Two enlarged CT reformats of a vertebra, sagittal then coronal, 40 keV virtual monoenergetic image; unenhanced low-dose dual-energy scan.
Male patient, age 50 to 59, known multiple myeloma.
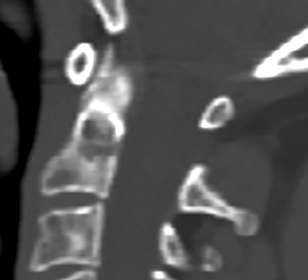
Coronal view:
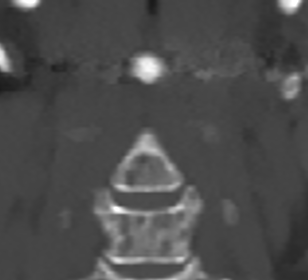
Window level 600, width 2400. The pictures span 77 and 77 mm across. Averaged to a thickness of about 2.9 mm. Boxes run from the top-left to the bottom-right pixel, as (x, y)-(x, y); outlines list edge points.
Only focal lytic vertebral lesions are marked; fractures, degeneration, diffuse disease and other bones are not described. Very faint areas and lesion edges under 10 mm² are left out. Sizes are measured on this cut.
Region: cervical spine.
The pictures are centered on C2. Also in view: C1, C3 and C4.
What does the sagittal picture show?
8 x 4 mm osteolytic lesion, at (46, 169)-(76, 186).
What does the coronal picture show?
Osteolytic lesion, 5 x 3 mm, at (126, 169)-(140, 185). 6 x 3 mm osteolytic lesion, at (118, 236)-(132, 256).
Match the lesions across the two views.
The lesion at (46, 169)-(76, 186) (sagittal) is the one at (126, 169)-(140, 185) (coronal): 8 mm front to back, 4 mm side to side, 4 mm tall.